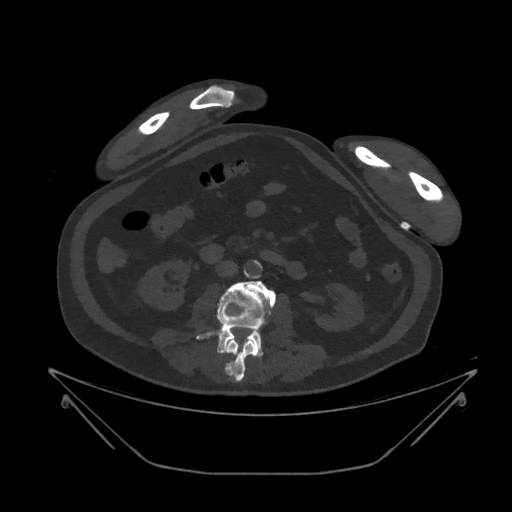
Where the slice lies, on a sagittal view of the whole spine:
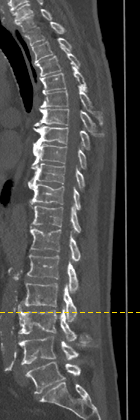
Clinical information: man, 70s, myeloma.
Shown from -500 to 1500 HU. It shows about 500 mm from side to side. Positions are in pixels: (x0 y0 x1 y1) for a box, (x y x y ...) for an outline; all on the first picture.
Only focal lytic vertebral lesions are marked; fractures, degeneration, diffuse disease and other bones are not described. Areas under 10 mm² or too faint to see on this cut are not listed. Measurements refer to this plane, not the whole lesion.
First image: transverse CT image of the body, virtual monoenergetic reconstruction at 40 keV; low-dose, no contrast.
The slice cuts parts of L2 and L3.
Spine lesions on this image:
No lytic lesion is recorded on this cut.